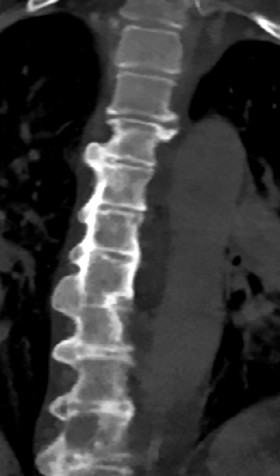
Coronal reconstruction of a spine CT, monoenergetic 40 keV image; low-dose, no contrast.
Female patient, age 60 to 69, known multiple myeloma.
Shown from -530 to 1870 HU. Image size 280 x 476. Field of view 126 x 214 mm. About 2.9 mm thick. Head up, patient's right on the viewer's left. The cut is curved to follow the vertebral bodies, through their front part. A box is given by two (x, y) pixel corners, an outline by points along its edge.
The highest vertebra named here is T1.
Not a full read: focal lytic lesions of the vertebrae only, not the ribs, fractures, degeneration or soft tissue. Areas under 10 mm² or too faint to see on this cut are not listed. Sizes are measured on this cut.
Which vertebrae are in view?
The image shows T1 to T11.
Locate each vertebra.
T1: (119, 0)-(191, 28)
T2: (115, 26)-(181, 73)
T3: (107, 72)-(177, 121)
T4: (85, 119)-(176, 164)
T5: (81, 162)-(151, 213)
T6: (68, 210)-(142, 262)
T7: (52, 254)-(136, 305)
T8: (52, 300)-(131, 352)
T9: (53, 351)-(133, 407)
T10: (37, 403)-(133, 461)
T11: (37, 462)-(129, 475)
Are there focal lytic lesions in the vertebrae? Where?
- Partly shown osteolytic lesion, at (165, 0)-(181, 8).
- 18 x 13 mm osteolytic lesion, at (65, 415)-(97, 446).